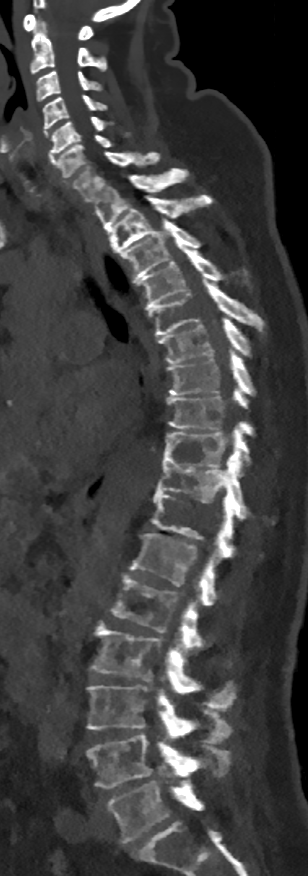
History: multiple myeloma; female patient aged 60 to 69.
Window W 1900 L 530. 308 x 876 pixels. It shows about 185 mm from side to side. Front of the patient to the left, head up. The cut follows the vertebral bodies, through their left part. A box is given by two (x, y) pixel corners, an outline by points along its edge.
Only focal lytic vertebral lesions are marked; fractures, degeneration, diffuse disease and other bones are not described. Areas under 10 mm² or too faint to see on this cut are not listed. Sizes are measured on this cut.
Sagittal reconstruction of a spine CT, monoenergetic 40 keV image; low-dose technique without contrast.
The image shows C1 to L5.
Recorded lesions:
- Focal osteolytic lesion, 12 mm, at (97, 201)-(112, 220).
- Focal osteolytic lesion, 13 mm, at (118, 226)-(134, 245).
- Focal osteolytic lesion, 10 mm, at (136, 250)-(146, 265).
- Focal osteolytic lesion, 15 mm, at (147, 274)-(170, 288).
- Focal osteolytic lesion, 27 mm, outline (190, 299) (194, 299) (196, 311) (198, 314) (194, 317) (179, 319) (172, 322) (165, 329) (161, 329) (160, 324) (162, 321) (160, 316) (162, 311) (165, 308) (182, 306).
- Focal osteolytic lesion, 10 mm, at (170, 338)-(178, 353).
- Focal osteolytic lesion, 6 mm, seen as 2 separate areas, of which the first was measured, (193, 336)-(198, 345) and (200, 334)-(206, 340).
- Focal osteolytic lesion, 9 mm, at (206, 410)-(219, 420).
- Focal osteolytic lesion, 19 mm, seen as 2 separate areas, of which the first was measured, (173, 441)-(204, 462) and (209, 438)-(216, 446).
- Focal osteolytic lesion, 11 mm, seen as 2 separate areas, of which the first was measured, (163, 472)-(180, 487) and (185, 477)-(198, 487).
- Focal osteolytic lesion, 27 mm, outline (165, 500) (173, 500) (187, 506) (194, 506) (198, 517) (196, 521) (198, 529) (193, 529) (187, 526) (163, 524) (160, 519) (165, 513) (165, 508) (163, 506).
- Focal osteolytic lesion, 30 mm, outline (131, 589) (137, 591) (141, 596) (147, 599) (156, 598) (161, 604) (161, 608) (166, 607) (169, 609) (167, 615) (168, 618) (163, 624) (157, 626) (149, 624) (153, 619) (152, 611) (147, 611) (144, 614) (136, 614) (128, 608) (126, 600) (127, 592).
- Focal osteolytic lesion, 20 mm, seen as 2 separate areas, of which the first was measured, (115, 642)-(144, 663) and (142, 648)-(156, 668).
- Focal osteolytic lesion, 16 mm, seen as 2 separate areas, of which the first was measured, (109, 690)-(125, 713) and (95, 697)-(104, 710).
- Focal osteolytic lesion, 20 mm, seen as 2 separate areas, of which the first was measured, (118, 741)-(141, 769) and (98, 749)-(112, 761).
- Focal osteolytic lesion, 8 mm, at (130, 806)-(138, 818).